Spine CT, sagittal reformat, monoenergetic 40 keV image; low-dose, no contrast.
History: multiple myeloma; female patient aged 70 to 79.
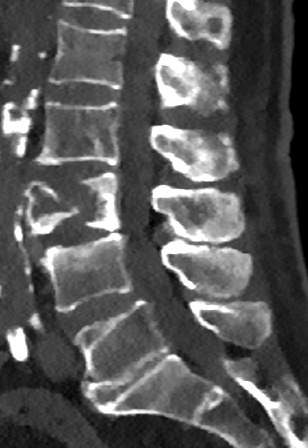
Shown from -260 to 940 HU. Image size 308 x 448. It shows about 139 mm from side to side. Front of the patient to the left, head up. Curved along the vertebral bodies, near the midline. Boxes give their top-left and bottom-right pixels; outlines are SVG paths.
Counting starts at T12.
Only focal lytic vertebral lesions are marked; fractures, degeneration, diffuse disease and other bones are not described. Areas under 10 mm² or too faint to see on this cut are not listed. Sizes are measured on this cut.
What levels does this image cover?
The image shows T12 to L5.
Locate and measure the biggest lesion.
Lytic lesion, 26 by 12 mm, seen as 2 separate areas, of which the first was measured, outline M47 182H76L86 186L91 193L96 195L94 202L96 208L93 217H81L80 207L72 201L66 200L60 189H52L51 185Z and outline M34 187H37L44 197L52 198L54 201L61 202L63 205L67 204V210L38 213L37 218L35 219L32 210L34 206H40V198L37 193L32 191Z.
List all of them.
Lytic lesion, 7 by 4 mm, at x1=210 y1=19 x2=219 y2=32.
Lytic lesion, 12 by 5 mm, at x1=101 y1=130 x2=113 y2=153.
Lytic lesion, 26 by 12 mm, seen as 2 separate areas, of which the first was measured, outline M47 182H76L86 186L91 193L96 195L94 202L96 208L93 217H81L80 207L72 201L66 200L60 189H52L51 185Z and outline M34 187H37L44 197L52 198L54 201L61 202L63 205L67 204V210L38 213L37 218L35 219L32 210L34 206H40V198L37 193L32 191Z.
Lytic lesion, 12 by 9 mm, at x1=184 y1=202 x2=206 y2=224.